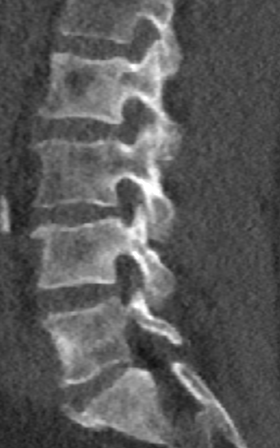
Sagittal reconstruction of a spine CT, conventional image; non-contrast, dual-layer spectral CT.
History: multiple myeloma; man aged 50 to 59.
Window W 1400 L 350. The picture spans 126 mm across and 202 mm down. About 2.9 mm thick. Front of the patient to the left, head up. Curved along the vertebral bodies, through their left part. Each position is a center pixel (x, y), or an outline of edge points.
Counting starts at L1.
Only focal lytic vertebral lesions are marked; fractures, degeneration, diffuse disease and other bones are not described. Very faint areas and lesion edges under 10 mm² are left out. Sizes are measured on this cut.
Levels shown: L1 to L5.
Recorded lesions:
| Label | Size on this cut | Position |
|---|---|---|
| focal osteolytic lesion | 13 mm | center (79, 83) |
| focal osteolytic lesion | 7 mm | center (128, 75) |
| focal osteolytic lesion | 7 mm | center (54, 178) |
| focal osteolytic lesion | 4 mm | center (117, 164) |